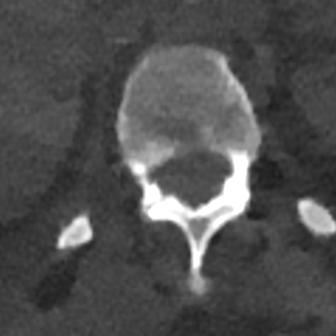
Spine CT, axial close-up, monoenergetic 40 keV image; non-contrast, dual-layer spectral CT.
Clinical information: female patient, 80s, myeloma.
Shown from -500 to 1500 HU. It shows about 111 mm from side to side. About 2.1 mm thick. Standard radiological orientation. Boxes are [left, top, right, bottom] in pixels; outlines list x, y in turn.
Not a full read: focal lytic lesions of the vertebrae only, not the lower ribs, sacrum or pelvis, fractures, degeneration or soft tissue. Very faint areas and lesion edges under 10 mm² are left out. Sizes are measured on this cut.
Region: thoracic and lumbar spine.
Vertebra: [118, 46, 260, 211].
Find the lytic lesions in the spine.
No lytic lesion was outlined on this cut.